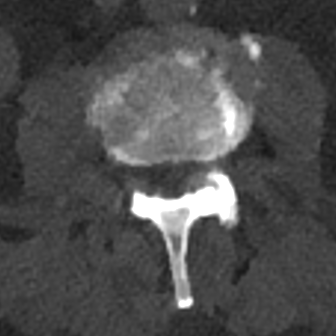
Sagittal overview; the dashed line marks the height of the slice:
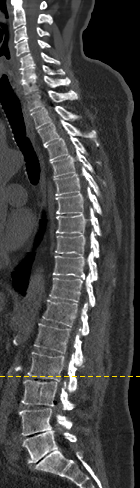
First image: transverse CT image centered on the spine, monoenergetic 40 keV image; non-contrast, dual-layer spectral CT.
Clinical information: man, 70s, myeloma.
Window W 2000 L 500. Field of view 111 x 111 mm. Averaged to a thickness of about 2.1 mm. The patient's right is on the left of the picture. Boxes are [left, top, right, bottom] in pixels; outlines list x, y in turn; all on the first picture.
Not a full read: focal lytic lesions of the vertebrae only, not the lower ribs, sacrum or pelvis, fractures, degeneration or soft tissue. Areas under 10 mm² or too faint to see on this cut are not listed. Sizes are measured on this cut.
Levels in the slice: L2 and L3.
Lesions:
No lytic lesion was outlined on this cut.